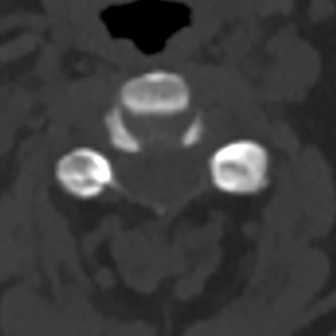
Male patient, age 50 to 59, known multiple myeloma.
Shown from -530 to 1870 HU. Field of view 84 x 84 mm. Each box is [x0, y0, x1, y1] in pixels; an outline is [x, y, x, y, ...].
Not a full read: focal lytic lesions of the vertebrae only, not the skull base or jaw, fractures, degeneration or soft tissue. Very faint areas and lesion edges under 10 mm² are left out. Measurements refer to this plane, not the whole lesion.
Spine CT, axial close-up, virtual monoenergetic reconstruction at 40 keV; non-contrast, dual-layer spectral CT.
Cervical spine.
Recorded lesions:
No lytic lesion is recorded on this cut.